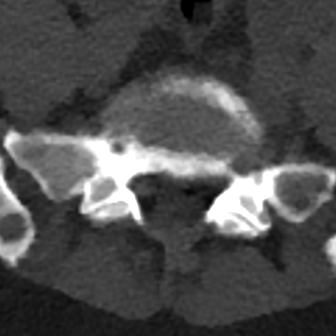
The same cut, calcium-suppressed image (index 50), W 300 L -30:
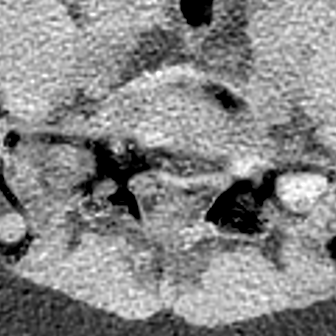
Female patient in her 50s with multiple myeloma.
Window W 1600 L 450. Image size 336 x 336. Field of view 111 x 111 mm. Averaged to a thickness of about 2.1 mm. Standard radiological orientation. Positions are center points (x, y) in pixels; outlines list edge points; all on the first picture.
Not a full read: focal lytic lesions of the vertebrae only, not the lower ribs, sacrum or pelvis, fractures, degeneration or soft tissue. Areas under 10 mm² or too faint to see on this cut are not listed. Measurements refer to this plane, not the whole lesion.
Top picture: axial CT of the spine, zoomed in, 40 keV virtual monoenergetic image; unenhanced low-dose dual-energy scan.
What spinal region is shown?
Lumbar spine.
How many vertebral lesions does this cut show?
No lytic lesion is recorded on this cut.